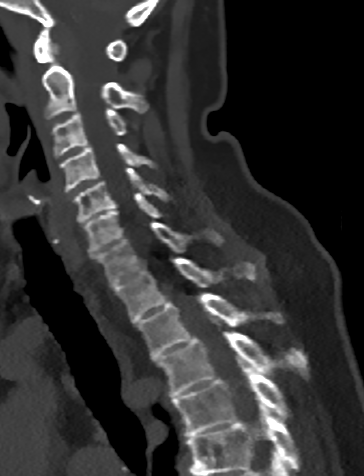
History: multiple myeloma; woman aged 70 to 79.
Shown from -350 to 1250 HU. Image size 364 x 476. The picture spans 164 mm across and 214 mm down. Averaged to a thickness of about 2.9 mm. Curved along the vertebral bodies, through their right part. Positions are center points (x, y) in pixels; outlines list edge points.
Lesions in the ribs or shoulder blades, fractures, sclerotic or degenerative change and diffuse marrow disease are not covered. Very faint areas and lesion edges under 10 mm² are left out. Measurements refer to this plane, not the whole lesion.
Sagittal reconstruction of a spine CT, 40 keV virtual monoenergetic image; unenhanced low-dose dual-energy scan.
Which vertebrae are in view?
Levels shown: C1 to T6.
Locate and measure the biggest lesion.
14 by 9 mm osteolytic lesion, outline (202, 440) (206, 440) (208, 444) (219, 444) (222, 447) (222, 454) (220, 457) (221, 464) (214, 466) (218, 459) (210, 448) (206, 455) (201, 454) (199, 447).
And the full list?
4 by 3 mm osteolytic lesion, at center (61, 131).
5 by 4 mm osteolytic lesion, at center (85, 201).
14 by 9 mm osteolytic lesion, outline (202, 440) (206, 440) (208, 444) (219, 444) (222, 447) (222, 454) (220, 457) (221, 464) (214, 466) (218, 459) (210, 448) (206, 455) (201, 454) (199, 447).